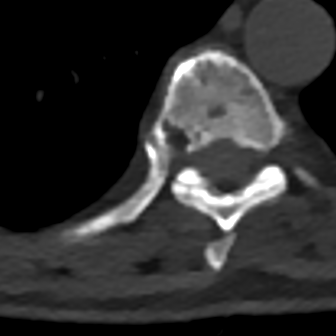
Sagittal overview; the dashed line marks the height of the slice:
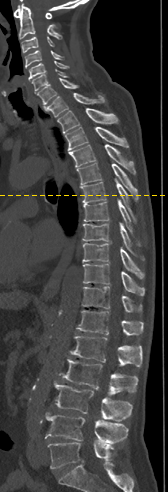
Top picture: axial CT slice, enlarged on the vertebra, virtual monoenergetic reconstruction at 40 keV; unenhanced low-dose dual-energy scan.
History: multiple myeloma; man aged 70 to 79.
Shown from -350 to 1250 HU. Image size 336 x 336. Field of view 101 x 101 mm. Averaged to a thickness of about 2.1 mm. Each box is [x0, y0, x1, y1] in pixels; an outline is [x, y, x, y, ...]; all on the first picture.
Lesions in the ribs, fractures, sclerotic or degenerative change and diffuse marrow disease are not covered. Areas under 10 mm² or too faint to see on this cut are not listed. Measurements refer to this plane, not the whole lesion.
Levels in the slice: T5, T6 and T7.
T6 lies at [155, 50, 284, 228].
Spine lesions on this image:
Osteolytic lesion, 10 by 6 mm, outline [165, 120, 170, 125, 183, 129, 189, 138, 190, 142, 182, 150, 176, 150, 165, 136, 162, 130, 162, 123]. Osteolytic lesion, 6 by 3 mm, at [207, 106, 226, 118].
In all, two osteolytic lesions on this image. Largest: 10 by 6 mm.